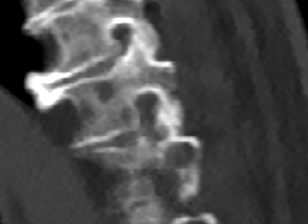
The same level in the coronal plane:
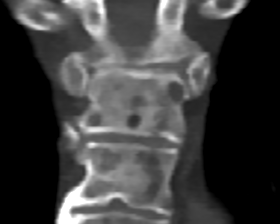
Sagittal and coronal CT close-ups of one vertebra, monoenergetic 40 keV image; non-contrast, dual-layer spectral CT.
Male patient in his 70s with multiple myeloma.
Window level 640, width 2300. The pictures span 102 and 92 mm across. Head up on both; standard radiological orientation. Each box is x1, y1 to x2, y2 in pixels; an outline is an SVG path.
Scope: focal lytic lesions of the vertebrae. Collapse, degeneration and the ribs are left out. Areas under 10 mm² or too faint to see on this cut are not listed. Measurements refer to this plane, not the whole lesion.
The pictures show the thoracic spine.
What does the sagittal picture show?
7 x 6 mm lytic lesion, at x1=95 y1=80 x2=115 y2=100.
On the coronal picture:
5 x 4 mm lytic lesion, at x1=89 y1=114 x2=102 y2=125. 5 x 4 mm lytic lesion, at x1=127 y1=114 x2=140 y2=127. Lytic lesion, 5 x 3 mm, at x1=157 y1=116 x2=165 y2=129. Lytic lesion, 7 x 4 mm, at x1=169 y1=82 x2=182 y2=102. 7 x 4 mm lytic lesion, in 2 parts (size of the first), x1=145 y1=181 x2=159 y2=201 and x1=148 y1=155 x2=158 y2=166.
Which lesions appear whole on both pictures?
Sagittal x1=95 y1=80 x2=115 y2=100 matches coronal x1=169 y1=82 x2=182 y2=102; AP 7 mm, transverse 4 mm, craniocaudal 7 mm.